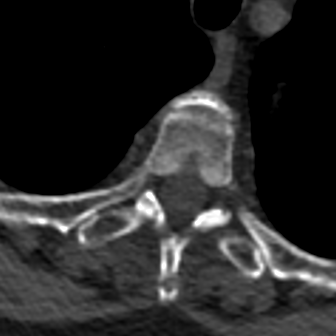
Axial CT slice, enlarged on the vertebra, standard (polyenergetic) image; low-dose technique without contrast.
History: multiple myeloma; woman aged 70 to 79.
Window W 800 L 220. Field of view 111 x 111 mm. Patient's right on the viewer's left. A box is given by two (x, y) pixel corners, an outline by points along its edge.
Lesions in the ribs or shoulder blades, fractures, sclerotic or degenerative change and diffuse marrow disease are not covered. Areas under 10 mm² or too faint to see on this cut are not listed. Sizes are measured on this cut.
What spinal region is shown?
The slice lies in the thoracic spine.
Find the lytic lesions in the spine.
No lytic lesion is recorded on this cut.